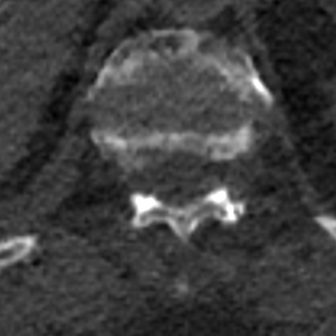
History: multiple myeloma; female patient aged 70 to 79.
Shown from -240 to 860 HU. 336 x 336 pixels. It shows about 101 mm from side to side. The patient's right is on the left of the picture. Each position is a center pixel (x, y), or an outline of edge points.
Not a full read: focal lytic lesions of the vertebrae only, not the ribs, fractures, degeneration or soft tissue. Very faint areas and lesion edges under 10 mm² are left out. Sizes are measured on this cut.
Axial CT slice, enlarged on the vertebra, conventional image; non-contrast, dual-layer spectral CT.
Thoracic spine.
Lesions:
Focal lytic lesion, 0.8 x 0.3 cm, at center (163, 42).
In all, one focal lytic lesion on this image.